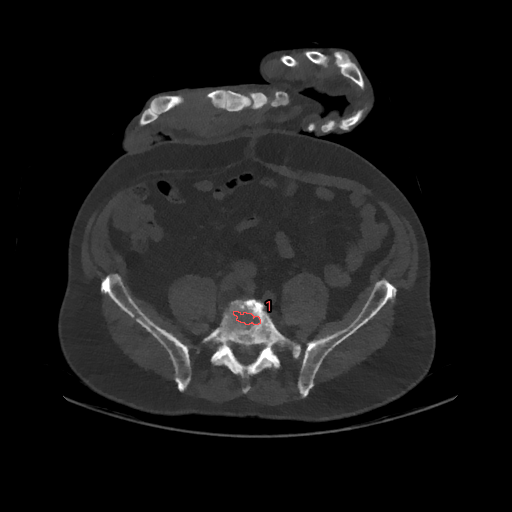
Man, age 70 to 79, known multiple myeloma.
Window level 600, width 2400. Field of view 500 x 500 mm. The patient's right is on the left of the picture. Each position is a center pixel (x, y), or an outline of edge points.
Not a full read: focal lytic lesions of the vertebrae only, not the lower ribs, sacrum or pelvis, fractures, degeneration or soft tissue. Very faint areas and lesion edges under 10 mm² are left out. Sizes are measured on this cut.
CT, axial slice, full field of view, virtual monoenergetic reconstruction at 40 keV; low-dose technique without contrast.
The slice lies in the lumbar spine.
This is L5.
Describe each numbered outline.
1. 27 x 10 mm lytic lesion, at center (246, 317).